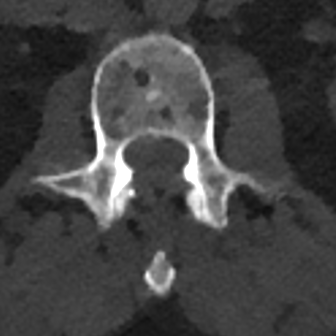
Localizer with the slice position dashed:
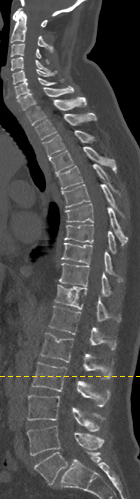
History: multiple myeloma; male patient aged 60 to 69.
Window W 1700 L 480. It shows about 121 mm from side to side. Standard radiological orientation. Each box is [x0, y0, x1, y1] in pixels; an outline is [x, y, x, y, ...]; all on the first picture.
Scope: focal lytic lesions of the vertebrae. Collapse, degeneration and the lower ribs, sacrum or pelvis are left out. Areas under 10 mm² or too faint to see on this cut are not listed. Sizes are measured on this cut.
First image: spine CT, axial close-up, monoenergetic 40 keV image; low-dose technique without contrast.
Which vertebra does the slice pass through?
Levels in the slice: L1 and L2.
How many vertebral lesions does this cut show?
One focal osteolytic lesion.
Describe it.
- 7 x 5 mm focal osteolytic lesion, at [133, 67, 148, 85].